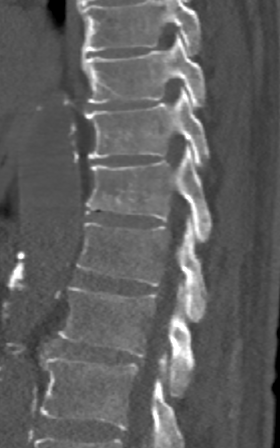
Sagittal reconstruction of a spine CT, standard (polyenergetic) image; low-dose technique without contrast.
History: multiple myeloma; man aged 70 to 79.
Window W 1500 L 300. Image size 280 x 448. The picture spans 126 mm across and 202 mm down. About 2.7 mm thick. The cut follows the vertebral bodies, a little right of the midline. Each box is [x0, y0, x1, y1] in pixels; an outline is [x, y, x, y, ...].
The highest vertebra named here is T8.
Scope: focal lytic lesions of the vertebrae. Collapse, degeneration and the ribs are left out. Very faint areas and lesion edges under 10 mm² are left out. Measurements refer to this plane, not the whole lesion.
The image shows T8 to L3.
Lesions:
No focal lytic lesion is marked on this image.